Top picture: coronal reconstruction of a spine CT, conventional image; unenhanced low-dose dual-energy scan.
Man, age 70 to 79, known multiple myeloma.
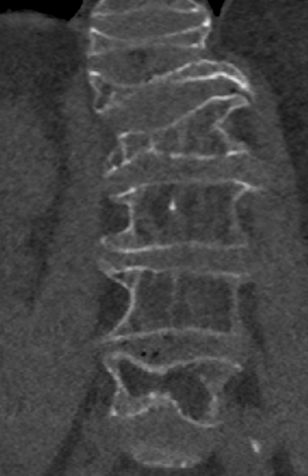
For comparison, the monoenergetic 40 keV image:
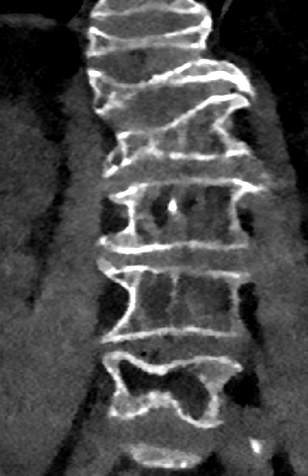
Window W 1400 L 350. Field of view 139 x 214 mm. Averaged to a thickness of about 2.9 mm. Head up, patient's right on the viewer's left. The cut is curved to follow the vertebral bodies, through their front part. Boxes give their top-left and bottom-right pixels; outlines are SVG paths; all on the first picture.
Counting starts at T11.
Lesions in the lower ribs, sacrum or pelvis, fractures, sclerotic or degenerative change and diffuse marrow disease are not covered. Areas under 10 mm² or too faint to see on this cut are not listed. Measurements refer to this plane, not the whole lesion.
The image shows T11 to L5.
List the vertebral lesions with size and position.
Osteolytic lesion, 6 x 4 mm, at x1=96 y1=96 x2=106 y2=107. 6 x 4 mm osteolytic lesion, at x1=111 y1=154 x2=121 y2=163. 10 x 7 mm osteolytic lesion, seen as 2 separate areas, of which the first was measured, x1=207 y1=134 x2=223 y2=152 and x1=165 y1=130 x2=175 y2=136. 40 x 25 mm osteolytic lesion, seen as 2 separate areas, of which the first was measured, outline M209 187L229 188L227 206L220 213L229 219V232L233 239L214 237L175 242L157 240L165 230L192 233L193 230L189 227L205 225L187 219V214L183 211V202L185 198L193 197L196 203L190 208L192 212L209 211L204 197V192Z and x1=148 y1=191 x2=168 y2=228. 26 x 15 mm osteolytic lesion, outline M145 270L151 272L153 278L157 275H163L171 279V291L169 293L171 300L165 308L167 321L160 326L152 324V320L146 315L139 303V283Z. 13 x 6 mm osteolytic lesion, at x1=216 y1=285 x2=230 y2=313. 44 x 23 mm osteolytic lesion, outline M121 360H127L147 374L157 376L192 364L197 371V378L209 394L201 416L194 419L183 413L179 401L168 391L152 389L139 396H130L118 367Z.
Summary: seven osteolytic lesions. The largest measures 44 x 23 mm.